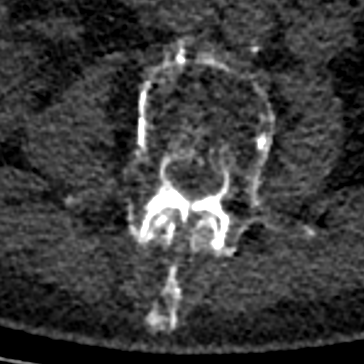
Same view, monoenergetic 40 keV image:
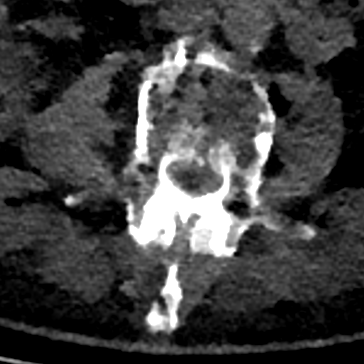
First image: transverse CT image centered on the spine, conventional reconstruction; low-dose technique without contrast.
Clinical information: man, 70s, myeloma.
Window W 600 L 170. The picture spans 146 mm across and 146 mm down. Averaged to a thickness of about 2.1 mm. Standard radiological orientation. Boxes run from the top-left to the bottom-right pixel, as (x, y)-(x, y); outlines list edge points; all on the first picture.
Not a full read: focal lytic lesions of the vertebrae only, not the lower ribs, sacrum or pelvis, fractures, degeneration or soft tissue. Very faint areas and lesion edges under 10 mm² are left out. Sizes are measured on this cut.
Region: lumbar spine.
Vertebra: (68, 52)-(312, 253).
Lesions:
| Finding | Size | Location |
|---|---|---|
| lytic lesion | 36 mm | seen as 4 separate areas, of which the first was measured, outline (230, 81) (249, 81) (257, 94) (257, 123) (252, 139) (257, 155) (246, 168) (236, 164) (233, 147) (224, 138) (223, 132) (207, 123) (204, 114) (204, 103) (209, 95) (214, 93) (220, 100) (229, 89), (148, 89)-(181, 158), (200, 69)-(212, 85) and (178, 76)-(184, 86) |
| lytic lesion | 8 mm | (229, 201)-(247, 214) |